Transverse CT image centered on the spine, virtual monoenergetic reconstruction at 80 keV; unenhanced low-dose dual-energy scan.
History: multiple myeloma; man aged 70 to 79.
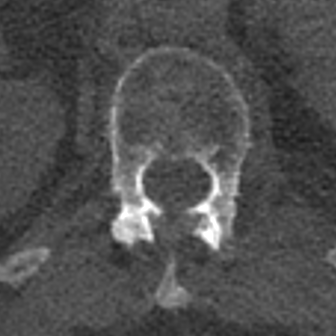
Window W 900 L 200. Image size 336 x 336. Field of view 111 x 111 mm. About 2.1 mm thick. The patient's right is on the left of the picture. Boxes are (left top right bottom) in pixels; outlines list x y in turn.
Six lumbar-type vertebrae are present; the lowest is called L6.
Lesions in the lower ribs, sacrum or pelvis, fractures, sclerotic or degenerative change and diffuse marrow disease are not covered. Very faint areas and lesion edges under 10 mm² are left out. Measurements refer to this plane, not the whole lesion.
Thoracic and lumbar spine.
The vertebra's cross-section is at (107 48 251 257).
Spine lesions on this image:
Focal osteolytic lesion, 8 by 7 mm, at (121 123 146 144). Focal osteolytic lesion, 17 by 8 mm, outline (155 54 176 54 180 61 179 64 176 64 173 59 163 62 153 70 153 81 150 87 143 88 134 79 135 69).
Total: two focal osteolytic lesions. The largest measures 17 by 8 mm.